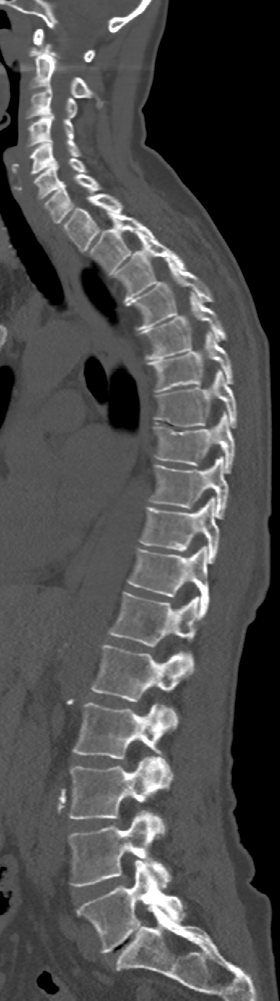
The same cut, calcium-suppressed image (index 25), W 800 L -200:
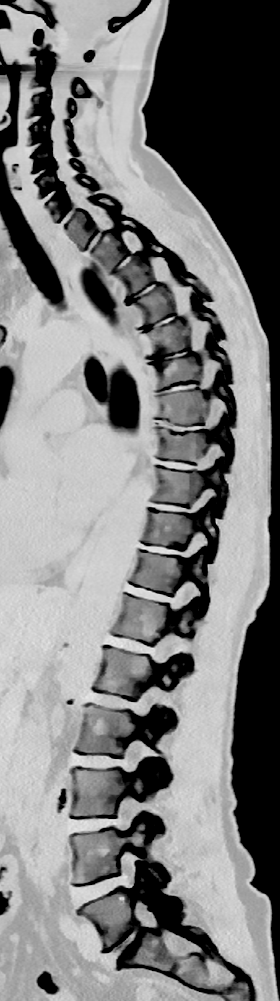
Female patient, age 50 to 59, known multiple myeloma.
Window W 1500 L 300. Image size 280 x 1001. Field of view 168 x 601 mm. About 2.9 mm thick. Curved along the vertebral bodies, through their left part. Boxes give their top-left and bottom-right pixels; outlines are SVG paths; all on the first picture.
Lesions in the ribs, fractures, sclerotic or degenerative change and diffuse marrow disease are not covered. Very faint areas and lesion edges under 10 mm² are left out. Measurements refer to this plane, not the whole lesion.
Top picture: sagittal reconstruction of a spine CT, conventional image; unenhanced low-dose dual-energy scan.
Vertebrae in view: C1 to L5.
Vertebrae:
C1: x1=31 y1=28 x2=94 y2=61
C2: x1=33 y1=53 x2=102 y2=106
C3: x1=27 y1=87 x2=76 y2=117
C4: x1=28 y1=116 x2=73 y2=146
C5: x1=30 y1=140 x2=78 y2=173
C6: x1=34 y1=158 x2=85 y2=198
C7: x1=45 y1=174 x2=99 y2=222
T1: x1=64 y1=194 x2=121 y2=251
T2: x1=90 y1=213 x2=154 y2=274
T3: x1=115 y1=234 x2=184 y2=301
T4: x1=127 y1=260 x2=212 y2=328
T5: x1=143 y1=293 x2=226 y2=358
T6: x1=149 y1=332 x2=232 y2=391
T7: x1=155 y1=371 x2=236 y2=427
T8: x1=154 y1=413 x2=234 y2=472
T9: x1=150 y1=457 x2=228 y2=517
T10: x1=139 y1=498 x2=219 y2=562
T11: x1=128 y1=547 x2=209 y2=617
T12: x1=108 y1=593 x2=198 y2=669
L1: x1=92 y1=645 x2=185 y2=726
L2: x1=74 y1=703 x2=167 y2=758
L3: x1=69 y1=756 x2=171 y2=818
L4: x1=69 y1=811 x2=169 y2=887
L5: x1=77 y1=860 x2=185 y2=952
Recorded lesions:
Lytic lesion, 10 mm, at x1=164 y1=363 x2=177 y2=376. Lytic lesion, 11 mm, at x1=142 y1=618 x2=156 y2=635. 10 mm lytic lesion, at x1=93 y1=719 x2=105 y2=734.
Summary: three lytic lesions.